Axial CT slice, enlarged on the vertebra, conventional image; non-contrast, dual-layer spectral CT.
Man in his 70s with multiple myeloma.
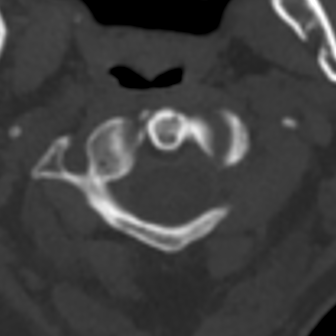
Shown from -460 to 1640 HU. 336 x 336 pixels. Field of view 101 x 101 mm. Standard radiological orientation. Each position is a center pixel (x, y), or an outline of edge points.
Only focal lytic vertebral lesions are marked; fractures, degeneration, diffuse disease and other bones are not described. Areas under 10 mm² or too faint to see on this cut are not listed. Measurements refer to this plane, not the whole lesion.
Levels in the slice: C1 and C2.
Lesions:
No focal lytic lesion is marked on this image.